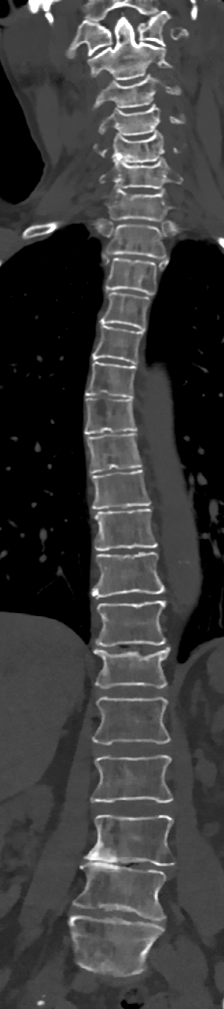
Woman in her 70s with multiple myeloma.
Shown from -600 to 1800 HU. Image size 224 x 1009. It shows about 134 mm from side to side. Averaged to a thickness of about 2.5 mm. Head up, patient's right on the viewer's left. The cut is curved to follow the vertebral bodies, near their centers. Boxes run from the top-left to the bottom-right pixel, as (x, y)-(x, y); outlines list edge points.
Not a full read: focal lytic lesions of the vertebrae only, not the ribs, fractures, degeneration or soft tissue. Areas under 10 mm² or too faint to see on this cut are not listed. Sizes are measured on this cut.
Coronal CT reformat of the spine, monoenergetic 40 keV image; low-dose technique without contrast.
Vertebrae in view: C1 to L5.
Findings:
[{"label": "lytic lesion", "size": "10 by 4 mm", "location": "(137, 83)-(150, 91)"},
{"label": "lytic lesion", "size": "7 by 4 mm", "location": "(123, 174)-(129, 184)"},
{"label": "lytic lesion", "size": "6 by 4 mm", "location": "(114, 194)-(121, 202)"},
{"label": "lytic lesion", "size": "8 by 6 mm", "location": "(142, 279)-(153, 288)"},
{"label": "lytic lesion", "size": "7 by 2 mm", "location": "(137, 306)-(140, 316)"},
{"label": "lytic lesion", "size": "9 by 5 mm", "location": "(99, 341)-(108, 354)"},
{"label": "lytic lesion", "size": "9 by 4 mm", "location": "(94, 380)-(107, 388)"},
{"label": "lytic lesion", "size": "12 by 7 mm", "location": "(95, 399)-(106, 417)"},
{"label": "lytic lesion", "size": "4 by 3 mm", "location": "(107, 456)-(111, 462)"},
{"label": "lytic lesion", "size": "7 by 3 mm", "location": "(139, 561)-(143, 572)"},
{"label": "lytic lesion", "size": "6 by 3 mm", "location": "(146, 712)-(151, 720)"},
{"label": "lytic lesion", "size": "16 by 6 mm", "location": "in 2 parts (size of the first), (110, 820)-(120, 845) and (102, 819)-(106, 827)"},
{"label": "lytic lesion", "size": "6 by 4 mm", "location": "(165, 854)-(172, 862)"}]